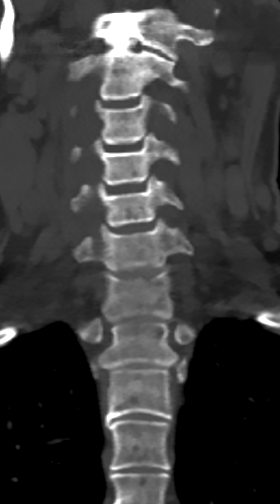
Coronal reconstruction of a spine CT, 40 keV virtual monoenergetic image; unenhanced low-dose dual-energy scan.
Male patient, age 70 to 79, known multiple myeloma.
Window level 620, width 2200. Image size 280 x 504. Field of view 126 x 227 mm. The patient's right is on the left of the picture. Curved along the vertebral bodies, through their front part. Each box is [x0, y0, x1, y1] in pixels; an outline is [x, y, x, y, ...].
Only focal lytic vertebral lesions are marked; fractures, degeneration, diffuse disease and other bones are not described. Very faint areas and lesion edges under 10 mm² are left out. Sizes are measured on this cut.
Vertebrae in view: C1 to T4.
Levels:
C1: [94, 10, 213, 59]; C2: [70, 31, 184, 99]; C3: [96, 96, 176, 143]; C4: [75, 134, 178, 184]; C5: [70, 179, 182, 225]; C6: [74, 222, 193, 270]; C7: [103, 273, 171, 319]; T1: [99, 321, 178, 368]; T2: [105, 369, 171, 420]; T3: [108, 421, 169, 469]; T4: [110, 474, 168, 503]
Findings:
0.5 x 0.4 cm focal osteolytic lesion, at [155, 327, 163, 338].
Summary: one focal osteolytic lesion.